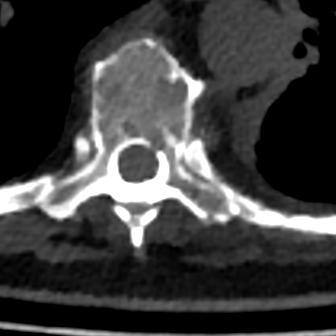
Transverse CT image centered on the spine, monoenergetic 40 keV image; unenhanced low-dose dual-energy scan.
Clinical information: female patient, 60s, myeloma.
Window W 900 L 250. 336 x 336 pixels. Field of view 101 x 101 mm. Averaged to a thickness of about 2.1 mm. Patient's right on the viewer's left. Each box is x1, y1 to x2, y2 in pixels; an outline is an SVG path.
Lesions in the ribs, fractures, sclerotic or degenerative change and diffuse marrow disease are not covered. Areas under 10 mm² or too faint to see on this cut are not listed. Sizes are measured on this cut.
The slice lies in the thoracic spine.
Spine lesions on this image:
- 7 mm focal lytic lesion, at x1=147 y1=128 x2=165 y2=150.
- 10 mm focal lytic lesion, at x1=156 y1=77 x2=187 y2=102.